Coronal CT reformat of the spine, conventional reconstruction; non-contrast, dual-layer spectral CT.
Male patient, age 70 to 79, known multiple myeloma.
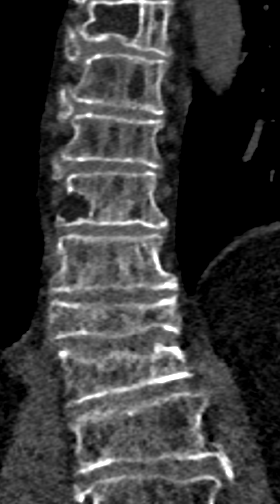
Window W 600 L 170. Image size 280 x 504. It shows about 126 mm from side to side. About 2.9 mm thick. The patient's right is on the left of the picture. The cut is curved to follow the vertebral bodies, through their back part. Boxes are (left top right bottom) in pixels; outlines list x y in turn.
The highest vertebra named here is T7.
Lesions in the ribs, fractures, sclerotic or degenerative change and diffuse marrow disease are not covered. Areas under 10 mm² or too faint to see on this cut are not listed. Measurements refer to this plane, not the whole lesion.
Vertebrae in view: T7 to L3.
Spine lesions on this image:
[{"label": "osteolytic lesion", "size": "27 x 15 mm", "location": "seen as 2 separate areas, of which the first was measured, outline (97 5 138 6 138 22 146 24 146 26 139 25 138 28 146 30 135 33 133 37 127 37 114 31 89 34 87 27 96 18 93 10) and (154 9 162 20)"},
{"label": "osteolytic lesion", "size": "6 x 5 mm", "location": "(104 66 116 77)"},
{"label": "osteolytic lesion", "size": "15 x 8 mm", "location": "(126 66 144 98)"},
{"label": "osteolytic lesion", "size": "11 x 6 mm", "location": "(85 126 97 150)"},
{"label": "osteolytic lesion", "size": "10 x 5 mm", "location": "seen as 2 separate areas, of which the first was measured, (131 128 142 149) and (111 128 116 141)"},
{"label": "osteolytic lesion", "size": "14 x 11 mm", "location": "(61 194 89 221)"},
{"label": "osteolytic lesion", "size": "8 x 5 mm", "location": "seen as 2 separate areas, of which the first was measured, (129 203 140 218) and (135 181 144 196)"},
{"label": "osteolytic lesion", "size": "6 x 5 mm", "location": "(143 310 156 321)"},
{"label": "osteolytic lesion", "size": "14 x 6 mm", "location": "(106 366 136 378)"},
{"label": "osteolytic lesion", "size": "6 x 4 mm", "location": "(157 358 168 366)"},
{"label": "osteolytic lesion", "size": "15 x 10 mm", "location": "outline (88 428 92 430 92 442 96 442 102 438 105 439 102 447 99 445 97 446 99 449 99 456 94 460 90 458 83 443 85 430)"},
{"label": "osteolytic lesion", "size": "23 x 13 mm", "location": "(158 400 187 450)"},
{"label": "osteolytic lesion", "size": "partly visible", "location": "seen as 3 separate areas, (161 484 210 503), (144 484 166 502) and (102 499 124 503)"}]